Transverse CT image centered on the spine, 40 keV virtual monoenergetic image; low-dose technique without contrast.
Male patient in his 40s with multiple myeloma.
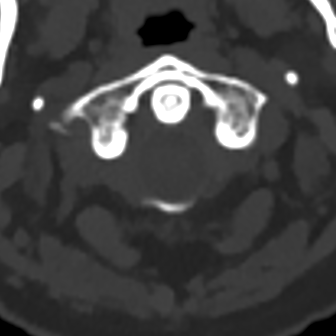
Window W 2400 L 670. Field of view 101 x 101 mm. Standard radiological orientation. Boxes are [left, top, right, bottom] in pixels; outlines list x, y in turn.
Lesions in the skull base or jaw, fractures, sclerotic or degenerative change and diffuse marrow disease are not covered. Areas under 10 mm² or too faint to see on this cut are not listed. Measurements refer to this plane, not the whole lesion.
The slice cuts parts of C1 and C2.
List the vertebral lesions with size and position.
No lytic lesion was outlined on this cut.